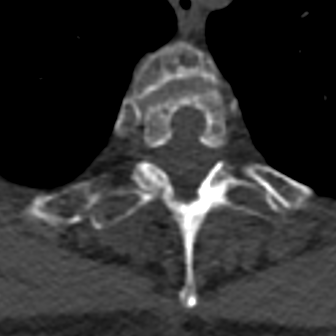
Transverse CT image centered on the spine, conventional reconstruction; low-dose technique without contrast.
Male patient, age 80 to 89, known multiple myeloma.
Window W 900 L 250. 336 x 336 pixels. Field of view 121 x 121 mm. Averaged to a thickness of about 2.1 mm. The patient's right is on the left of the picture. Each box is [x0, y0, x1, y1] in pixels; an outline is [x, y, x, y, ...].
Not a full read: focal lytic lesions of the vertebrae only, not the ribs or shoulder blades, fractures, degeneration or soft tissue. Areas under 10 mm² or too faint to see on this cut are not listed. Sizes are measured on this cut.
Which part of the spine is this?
The slice lies in the thoracic spine.
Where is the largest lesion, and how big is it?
Focal lytic lesion, 1.3 x 1.1 cm, at [171, 107, 206, 138].
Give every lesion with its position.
Focal lytic lesion, 0.7 x 0.4 cm, at [179, 55, 197, 65].
Focal lytic lesion, 1.3 x 1.1 cm, at [171, 107, 206, 138].